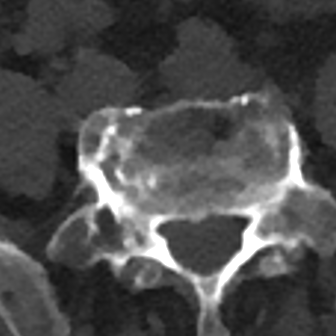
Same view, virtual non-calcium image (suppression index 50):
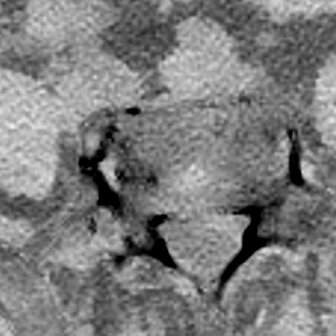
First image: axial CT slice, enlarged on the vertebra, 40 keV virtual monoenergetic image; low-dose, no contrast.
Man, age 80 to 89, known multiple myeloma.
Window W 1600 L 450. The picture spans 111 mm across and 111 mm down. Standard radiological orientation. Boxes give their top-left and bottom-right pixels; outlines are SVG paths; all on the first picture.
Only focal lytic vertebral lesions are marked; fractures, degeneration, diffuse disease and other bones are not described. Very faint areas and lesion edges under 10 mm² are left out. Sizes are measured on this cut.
Lumbar spine.
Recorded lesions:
| Finding | Size | Location |
|---|---|---|
| osteolytic lesion | 9 x 7 mm | x1=212 y1=114 x2=232 y2=139 |